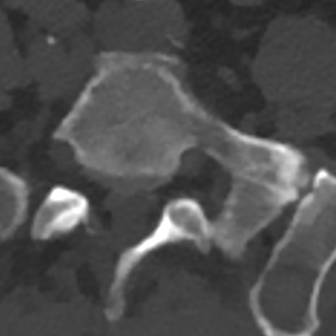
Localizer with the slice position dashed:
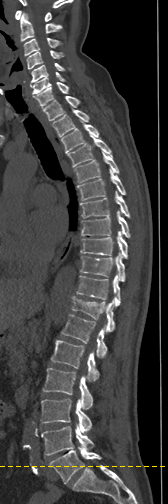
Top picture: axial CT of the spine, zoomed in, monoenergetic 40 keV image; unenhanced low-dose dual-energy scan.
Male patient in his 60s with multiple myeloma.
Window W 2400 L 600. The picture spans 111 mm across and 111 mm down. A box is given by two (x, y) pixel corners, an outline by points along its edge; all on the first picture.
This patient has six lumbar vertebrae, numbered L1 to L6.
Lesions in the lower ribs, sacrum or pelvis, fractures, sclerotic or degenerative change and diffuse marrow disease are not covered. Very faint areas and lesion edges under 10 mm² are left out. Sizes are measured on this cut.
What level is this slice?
This is L6.
L6 lies at (54, 55)-(301, 230).
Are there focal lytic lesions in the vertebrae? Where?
No lytic lesion was outlined on this cut.